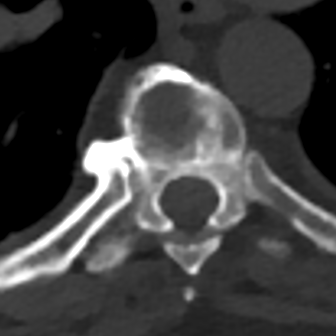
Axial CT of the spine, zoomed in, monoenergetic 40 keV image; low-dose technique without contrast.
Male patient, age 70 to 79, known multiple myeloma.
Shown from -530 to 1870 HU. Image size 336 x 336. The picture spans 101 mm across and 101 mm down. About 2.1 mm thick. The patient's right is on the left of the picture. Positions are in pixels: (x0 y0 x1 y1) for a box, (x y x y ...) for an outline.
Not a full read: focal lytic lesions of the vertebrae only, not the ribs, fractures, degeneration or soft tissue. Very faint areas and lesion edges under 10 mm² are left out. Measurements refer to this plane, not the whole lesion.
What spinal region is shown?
Thoracic spine.
Vertebra: (89 66 244 270).
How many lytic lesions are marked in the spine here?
Two lytic lesions.
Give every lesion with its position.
Lytic lesion, 1.8 x 1.4 cm, at (141 82 189 143).
Lytic lesion, 0.8 x 0.4 cm, at (226 121 238 146).